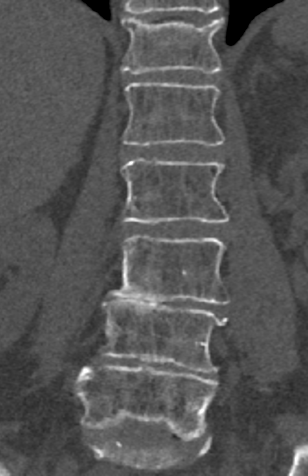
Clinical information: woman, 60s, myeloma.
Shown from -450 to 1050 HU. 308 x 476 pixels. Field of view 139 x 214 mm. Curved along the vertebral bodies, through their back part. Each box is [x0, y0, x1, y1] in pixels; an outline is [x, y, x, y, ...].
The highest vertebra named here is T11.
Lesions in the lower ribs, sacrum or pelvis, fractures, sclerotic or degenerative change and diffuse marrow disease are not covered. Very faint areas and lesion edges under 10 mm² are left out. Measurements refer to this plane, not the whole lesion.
Coronal reconstruction of a spine CT, conventional reconstruction; low-dose, no contrast.
Vertebrae in view: T11 to L5.
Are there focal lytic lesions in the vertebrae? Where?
Focal osteolytic lesion, 9 x 6 mm, at [135, 91, 148, 109].
Focal osteolytic lesion, 5 x 3 mm, at [133, 188, 141, 196].
Focal osteolytic lesion, 6 x 4 mm, at [211, 210, 224, 218].
Focal osteolytic lesion, 14 x 9 mm, at [161, 249, 180, 279].
Focal osteolytic lesion, 5 x 4 mm, at [116, 318, 126, 326].
Focal osteolytic lesion, 8 x 7 mm, at [84, 382, 100, 397].
Focal osteolytic lesion, 7 x 5 mm, at [141, 377, 155, 389].
Focal osteolytic lesion, 9 x 5 mm, at [173, 397, 186, 416].